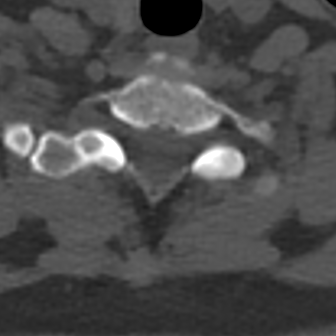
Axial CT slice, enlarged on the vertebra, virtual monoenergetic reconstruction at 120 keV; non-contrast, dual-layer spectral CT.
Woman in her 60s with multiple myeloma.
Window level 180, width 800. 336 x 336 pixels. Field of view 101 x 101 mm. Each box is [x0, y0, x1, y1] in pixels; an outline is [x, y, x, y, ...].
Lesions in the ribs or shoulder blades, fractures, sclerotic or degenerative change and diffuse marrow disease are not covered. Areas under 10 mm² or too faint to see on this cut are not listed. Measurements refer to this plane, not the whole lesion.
Region: cervical and thoracic spine.
Lesions:
No lytic lesion is recorded on this cut.